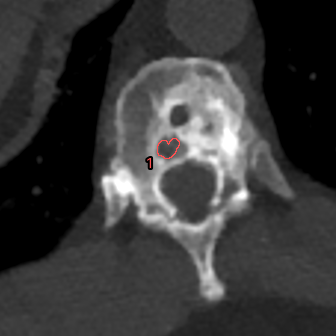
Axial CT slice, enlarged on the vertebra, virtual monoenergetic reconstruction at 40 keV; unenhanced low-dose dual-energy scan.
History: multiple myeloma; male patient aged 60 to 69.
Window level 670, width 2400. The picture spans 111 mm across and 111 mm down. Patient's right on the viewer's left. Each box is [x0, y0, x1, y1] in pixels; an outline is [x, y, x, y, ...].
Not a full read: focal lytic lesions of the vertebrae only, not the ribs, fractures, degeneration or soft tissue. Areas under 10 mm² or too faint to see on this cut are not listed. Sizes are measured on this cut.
Thoracic spine.
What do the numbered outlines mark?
1. Osteolytic lesion, 0.8 x 0.6 cm, at [158, 139, 178, 157].